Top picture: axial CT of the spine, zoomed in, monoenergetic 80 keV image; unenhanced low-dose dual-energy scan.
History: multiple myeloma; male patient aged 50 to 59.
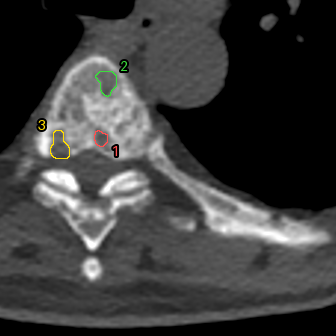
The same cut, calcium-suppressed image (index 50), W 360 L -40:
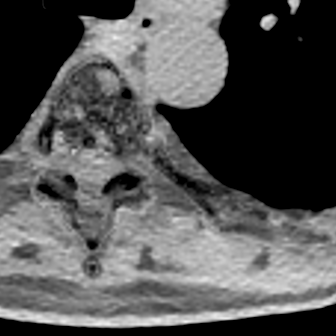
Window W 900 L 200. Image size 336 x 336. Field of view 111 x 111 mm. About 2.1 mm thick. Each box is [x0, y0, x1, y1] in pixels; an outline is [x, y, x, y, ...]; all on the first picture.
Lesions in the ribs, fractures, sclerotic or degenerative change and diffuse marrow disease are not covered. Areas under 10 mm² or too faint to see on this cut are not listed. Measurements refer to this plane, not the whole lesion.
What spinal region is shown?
Region: thoracic spine.
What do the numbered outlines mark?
1. 0.5 x 0.4 cm osteolytic lesion, at [95, 131, 106, 145].
2. 0.8 x 0.6 cm osteolytic lesion, at [96, 72, 115, 95].
3. 0.9 x 0.6 cm osteolytic lesion, at [51, 131, 68, 157].